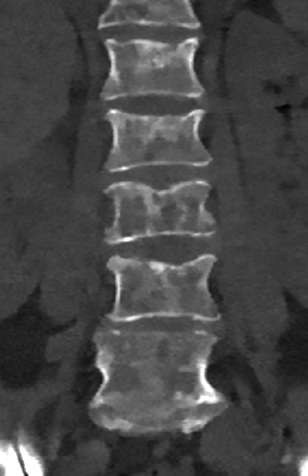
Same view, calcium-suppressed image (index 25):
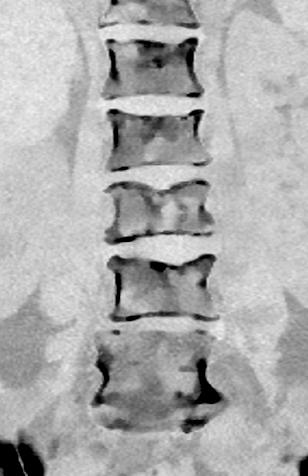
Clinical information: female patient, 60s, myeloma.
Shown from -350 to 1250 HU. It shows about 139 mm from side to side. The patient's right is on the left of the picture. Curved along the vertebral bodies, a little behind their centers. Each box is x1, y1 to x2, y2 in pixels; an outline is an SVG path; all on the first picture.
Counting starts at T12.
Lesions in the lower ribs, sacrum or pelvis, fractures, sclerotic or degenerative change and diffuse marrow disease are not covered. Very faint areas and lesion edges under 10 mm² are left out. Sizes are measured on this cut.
Top picture: coronal reconstruction of a spine CT, virtual monoenergetic reconstruction at 40 keV; non-contrast, dual-layer spectral CT.
The image shows T12 to L5.
Levels:
T12: x1=98 y1=0 x2=199 y2=27
L1: x1=100 y1=39 x2=202 y2=98
L2: x1=105 y1=111 x2=210 y2=171
L3: x1=105 y1=182 x2=214 y2=242
L4: x1=107 y1=255 x2=219 y2=320
L5: x1=94 y1=331 x2=218 y2=403
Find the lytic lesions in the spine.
9 x 4 mm osteolytic lesion, at x1=128 y1=4 x2=146 y2=14. 19 x 12 mm osteolytic lesion, in 4 parts (size of the first), x1=118 y1=198 x2=145 y2=235, outline M167 194L171 197V200L175 202V207L182 211L178 215L177 221L172 224L173 228H170L169 225L163 222L165 218L161 209L166 204L165 197Z, outline M180 198H193L197 201V217L194 226L198 230L194 231L183 228L184 225L189 223L191 214L189 207Z and x1=201 y1=226 x2=212 y2=231. 19 x 8 mm osteolytic lesion, at x1=120 y1=267 x2=138 y2=308. 15 x 8 mm osteolytic lesion, outline M190 268L193 271H199L201 273V276L193 284L184 282L177 285L172 284L168 280L169 274L175 273L183 281Z. 8 x 5 mm osteolytic lesion, at x1=157 y1=340 x2=167 y2=358.
Summary: five osteolytic lesions.